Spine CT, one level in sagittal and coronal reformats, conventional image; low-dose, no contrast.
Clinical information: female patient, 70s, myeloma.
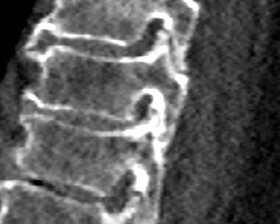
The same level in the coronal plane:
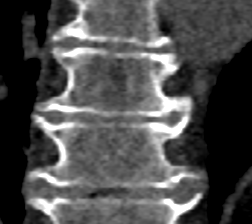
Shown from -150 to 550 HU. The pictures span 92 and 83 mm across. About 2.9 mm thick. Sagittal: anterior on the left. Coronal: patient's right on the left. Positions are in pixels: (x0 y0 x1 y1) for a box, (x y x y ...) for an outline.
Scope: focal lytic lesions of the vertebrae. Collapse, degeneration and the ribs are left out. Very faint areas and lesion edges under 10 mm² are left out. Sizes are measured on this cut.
Thoracic spine.
The pictures are centered on T9. Neighbors in view: T8, T10 and T11.
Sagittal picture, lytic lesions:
Lytic lesion, 25 x 9 mm, at (45 64 118 90).
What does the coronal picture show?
Lytic lesion, 16 x 9 mm, at (80 66 125 92).
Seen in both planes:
Sagittal (45 64 118 90) matches coronal (80 66 125 92); AP 24 mm, transverse 15 mm, craniocaudal 9 mm.